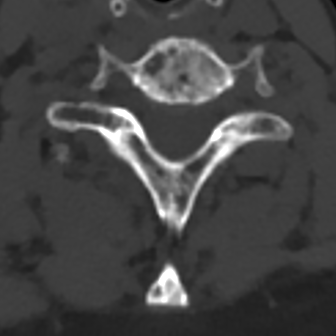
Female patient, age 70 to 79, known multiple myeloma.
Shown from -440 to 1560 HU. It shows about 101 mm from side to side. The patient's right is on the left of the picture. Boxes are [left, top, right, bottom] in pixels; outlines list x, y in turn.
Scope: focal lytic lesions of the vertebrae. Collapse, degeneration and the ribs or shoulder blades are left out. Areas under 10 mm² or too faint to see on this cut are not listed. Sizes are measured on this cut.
Axial CT of the spine, zoomed in, virtual monoenergetic reconstruction at 40 keV; low-dose, no contrast.
Region: cervical and thoracic spine.
The slice cuts parts of C6, C7 and T1.
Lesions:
0.7 x 0.4 cm focal osteolytic lesion, at [146, 53, 164, 75].
In all, one focal osteolytic lesion on this image.